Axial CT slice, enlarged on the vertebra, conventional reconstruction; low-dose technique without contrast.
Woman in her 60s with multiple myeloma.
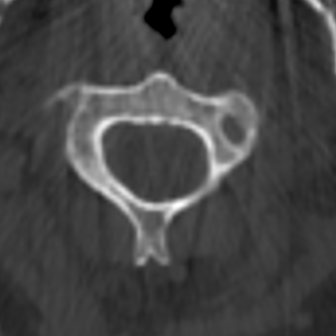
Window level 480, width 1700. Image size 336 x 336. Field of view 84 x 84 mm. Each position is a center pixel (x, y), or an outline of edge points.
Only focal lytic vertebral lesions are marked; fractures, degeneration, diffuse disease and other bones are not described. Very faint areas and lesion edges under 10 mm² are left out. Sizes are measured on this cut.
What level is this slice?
Level: C2.
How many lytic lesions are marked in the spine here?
No lytic lesion is recorded on this cut.